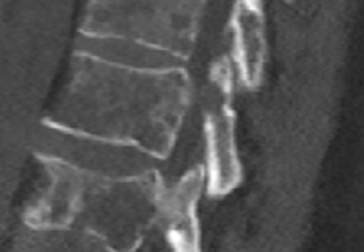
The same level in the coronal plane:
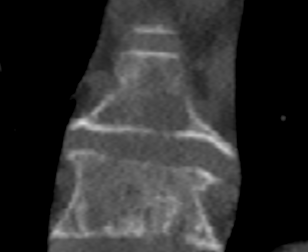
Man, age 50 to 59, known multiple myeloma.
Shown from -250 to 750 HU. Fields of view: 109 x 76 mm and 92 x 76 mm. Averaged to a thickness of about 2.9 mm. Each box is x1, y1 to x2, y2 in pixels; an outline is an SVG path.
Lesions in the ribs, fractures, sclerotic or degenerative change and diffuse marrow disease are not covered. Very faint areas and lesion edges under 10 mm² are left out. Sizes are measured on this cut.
Spine CT, one level in sagittal and coronal reformats, monoenergetic 120 keV image; low-dose, no contrast.
Thoracic spine.
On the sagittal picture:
- Osteolytic lesion, partly visible, outline M123 0H146L149 5L146 9L131 15L128 19V30L118 33L110 21L97 20V11L117 6Z.
- Osteolytic lesion, 6 mm, seen as 2 separate areas, of which the first was measured, x1=172 y1=12 x2=189 y2=28 and x1=172 y1=38 x2=188 y2=51.
- Osteolytic lesion, 18 mm, outline M73 94L93 99L97 103L98 116H113L103 134L91 133L81 127H72L55 120L57 112L67 104Z.
- Osteolytic lesion, 9 mm, seen as 3 separate areas, of which the first was measured, outline M141 124H150L157 129L161 138L157 145H144L135 137L133 133Z, x1=129 y1=98 x2=146 y2=115 and x1=143 y1=79 x2=159 y2=103.
- Osteolytic lesion, 12 mm, outline M60 182L67 183L63 198L66 212L57 220L50 214L54 191Z.
- Osteolytic lesion, 24 mm, outline M97 178L101 181L92 190L93 194L110 189L115 182H128L151 205L145 219L147 224L136 226L131 236L118 247L112 246L97 227L73 224L84 211L81 198L84 183Z.
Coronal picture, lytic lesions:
Osteolytic lesion, 16 mm, seen as 2 separate areas, of which the first was measured, outline M160 91L179 97V109L188 114V124L184 129L157 131L137 121L147 100Z and outline M110 106L120 107L126 113V118L110 123L103 122L101 114Z.
Osteolytic lesion, 6 mm, at x1=88 y1=208 x2=102 y2=225.